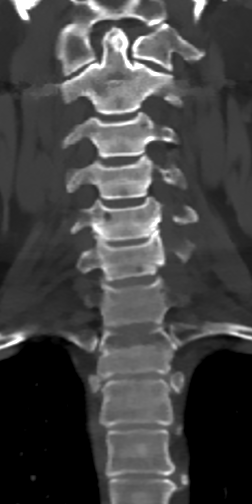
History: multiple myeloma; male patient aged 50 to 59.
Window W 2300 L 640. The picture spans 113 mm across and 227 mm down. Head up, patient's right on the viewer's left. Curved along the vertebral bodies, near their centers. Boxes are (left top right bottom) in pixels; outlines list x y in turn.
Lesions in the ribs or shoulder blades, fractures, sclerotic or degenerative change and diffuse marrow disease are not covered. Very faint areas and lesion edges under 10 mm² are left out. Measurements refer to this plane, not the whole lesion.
Coronal CT reformat of the spine, 40 keV virtual monoenergetic image; low-dose, no contrast.
The image shows C1 to T4.
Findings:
5 by 5 mm focal lytic lesion, at (95 84 105 94). Focal lytic lesion, 8 by 3 mm, at (108 72 124 79). 26 by 10 mm focal lytic lesion, at (106 324 163 346).
Summary: three focal lytic lesions. The largest measures 26 by 10 mm.